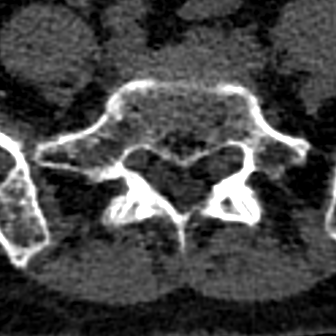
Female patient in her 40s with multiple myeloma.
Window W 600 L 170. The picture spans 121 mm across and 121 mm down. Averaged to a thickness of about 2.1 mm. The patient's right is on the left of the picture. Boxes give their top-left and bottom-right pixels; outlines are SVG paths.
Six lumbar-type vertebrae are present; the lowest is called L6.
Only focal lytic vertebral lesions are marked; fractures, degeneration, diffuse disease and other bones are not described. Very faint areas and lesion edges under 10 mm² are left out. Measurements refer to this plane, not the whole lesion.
Spine CT, axial close-up, standard (polyenergetic) image; low-dose, no contrast.
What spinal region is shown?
Lumbar spine.
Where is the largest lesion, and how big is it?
Osteolytic lesion, 1.6 x 0.8 cm, at x1=160 y1=134 x2=205 y2=156; mean about -80 HU.
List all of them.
Osteolytic lesion, 0.9 x 0.7 cm, at x1=96 y1=139 x2=121 y2=159; mean about -20 HU.
Osteolytic lesion, 1.6 x 0.8 cm, at x1=160 y1=134 x2=205 y2=156; mean about -80 HU.